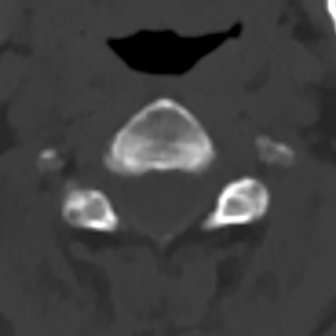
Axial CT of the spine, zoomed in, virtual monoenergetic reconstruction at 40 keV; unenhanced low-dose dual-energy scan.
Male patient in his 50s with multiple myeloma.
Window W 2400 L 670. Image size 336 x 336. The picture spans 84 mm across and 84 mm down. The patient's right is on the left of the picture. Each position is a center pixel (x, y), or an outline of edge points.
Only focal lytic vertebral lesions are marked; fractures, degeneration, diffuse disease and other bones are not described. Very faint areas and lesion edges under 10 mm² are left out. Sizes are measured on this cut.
The slice cuts parts of C2 and C3.
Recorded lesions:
No focal lytic lesion is marked on this image.